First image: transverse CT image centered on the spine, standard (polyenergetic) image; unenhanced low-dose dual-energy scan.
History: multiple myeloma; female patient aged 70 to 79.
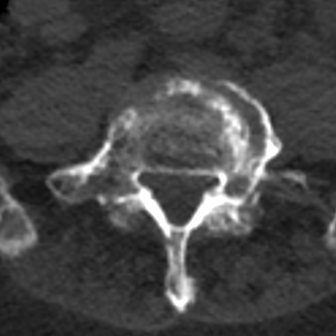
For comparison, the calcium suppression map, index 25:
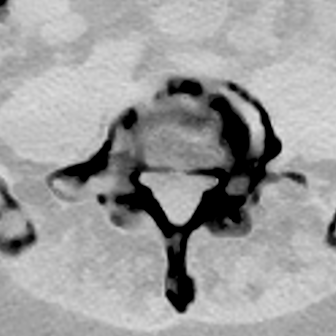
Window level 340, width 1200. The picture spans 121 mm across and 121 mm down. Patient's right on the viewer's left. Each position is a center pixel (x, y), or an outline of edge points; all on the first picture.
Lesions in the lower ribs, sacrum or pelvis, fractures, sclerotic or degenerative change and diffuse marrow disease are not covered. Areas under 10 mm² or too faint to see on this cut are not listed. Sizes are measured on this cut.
Lumbar spine.
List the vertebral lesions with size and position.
| Label | Size on this cut | Position |
|---|---|---|
| osteolytic lesion | 4 mm | center (118, 144) |
| osteolytic lesion | 14 mm | center (166, 159) |